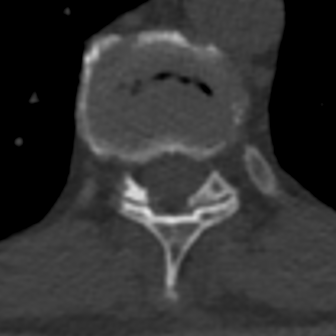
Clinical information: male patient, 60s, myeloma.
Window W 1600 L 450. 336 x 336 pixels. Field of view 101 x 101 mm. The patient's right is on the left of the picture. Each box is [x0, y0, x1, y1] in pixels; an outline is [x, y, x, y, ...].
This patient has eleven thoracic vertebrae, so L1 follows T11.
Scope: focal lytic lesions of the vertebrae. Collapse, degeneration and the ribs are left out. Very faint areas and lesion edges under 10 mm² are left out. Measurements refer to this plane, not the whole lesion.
Axial CT slice, enlarged on the vertebra, standard (polyenergetic) image; low-dose, no contrast.
Region: thoracic spine.
The slice cuts parts of T10 and T11.
Recorded lesions:
No lytic lesion was outlined on this cut.